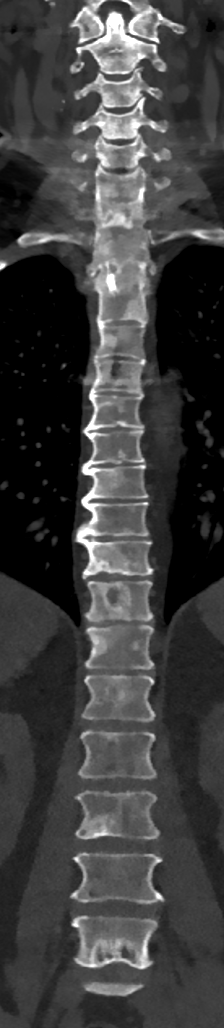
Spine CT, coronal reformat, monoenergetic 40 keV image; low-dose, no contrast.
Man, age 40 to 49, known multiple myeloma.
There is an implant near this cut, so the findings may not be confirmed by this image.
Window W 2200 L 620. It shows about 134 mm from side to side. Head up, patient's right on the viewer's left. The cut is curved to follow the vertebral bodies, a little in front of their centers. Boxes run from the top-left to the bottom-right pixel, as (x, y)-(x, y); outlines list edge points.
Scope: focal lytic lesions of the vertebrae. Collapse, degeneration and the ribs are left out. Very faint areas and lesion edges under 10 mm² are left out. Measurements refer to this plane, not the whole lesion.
The image shows C1 to L5.
Levels:
C1: (70, 6)-(185, 43)
C2: (70, 12)-(165, 73)
C3: (75, 68)-(161, 107)
C4: (73, 97)-(166, 139)
C5: (73, 135)-(170, 167)
C6: (78, 165)-(170, 197)
C7: (80, 196)-(150, 227)
T1: (93, 228)-(150, 268)
T2: (96, 267)-(145, 304)
T3: (97, 298)-(147, 323)
T4: (95, 324)-(145, 360)
T5: (91, 359)-(144, 393)
T6: (86, 394)-(142, 430)
T7: (83, 431)-(144, 466)
T8: (83, 466)-(147, 500)
T9: (77, 502)-(148, 537)
T10: (78, 539)-(152, 577)
T11: (86, 581)-(152, 620)
T12: (86, 625)-(153, 668)
L1: (81, 676)-(155, 720)
L2: (78, 731)-(155, 777)
L3: (76, 791)-(158, 838)
L4: (72, 853)-(163, 903)
L5: (73, 916)-(157, 969)
Spine lesions on this image:
8 by 5 mm focal osteolytic lesion, at (111, 363)-(120, 375).
9 by 7 mm focal osteolytic lesion, at (107, 589)-(118, 602).
12 by 8 mm focal osteolytic lesion, at (98, 689)-(116, 703).
8 by 6 mm focal osteolytic lesion, at (121, 947)-(132, 958).